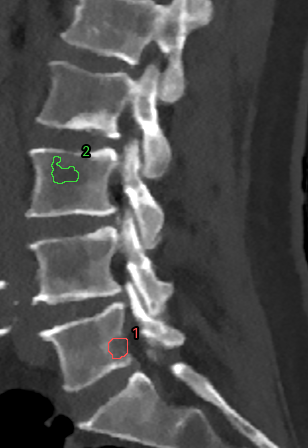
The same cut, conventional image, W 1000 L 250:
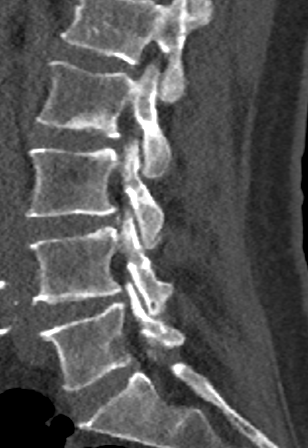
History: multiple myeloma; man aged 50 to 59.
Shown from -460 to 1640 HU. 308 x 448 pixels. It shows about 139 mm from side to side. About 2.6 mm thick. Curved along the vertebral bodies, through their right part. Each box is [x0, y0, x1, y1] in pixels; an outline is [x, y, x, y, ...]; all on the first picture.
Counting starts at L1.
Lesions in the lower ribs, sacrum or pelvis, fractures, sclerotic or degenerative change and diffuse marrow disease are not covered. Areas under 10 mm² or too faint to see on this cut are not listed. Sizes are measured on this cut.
First image: sagittal CT reformat of the spine, 40 keV virtual monoenergetic image; non-contrast, dual-layer spectral CT.
Levels shown: L1 to L5.
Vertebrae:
L1: [60, 0, 211, 101]
L2: [37, 62, 171, 177]
L3: [27, 140, 163, 248]
L4: [29, 212, 173, 315]
L5: [41, 284, 184, 389]
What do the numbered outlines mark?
1. Focal lytic lesion, 10 mm, at [109, 339, 126, 357].
2. Focal lytic lesion, 14 mm, outline [55, 157, 59, 158, 55, 164, 61, 169, 73, 168, 77, 173, 75, 180, 64, 180, 61, 182, 54, 180, 52, 173, 54, 168, 52, 165].